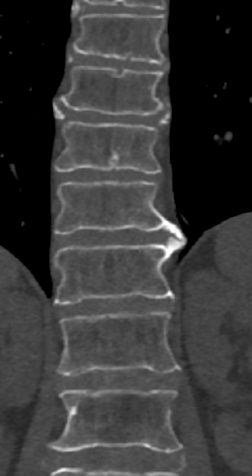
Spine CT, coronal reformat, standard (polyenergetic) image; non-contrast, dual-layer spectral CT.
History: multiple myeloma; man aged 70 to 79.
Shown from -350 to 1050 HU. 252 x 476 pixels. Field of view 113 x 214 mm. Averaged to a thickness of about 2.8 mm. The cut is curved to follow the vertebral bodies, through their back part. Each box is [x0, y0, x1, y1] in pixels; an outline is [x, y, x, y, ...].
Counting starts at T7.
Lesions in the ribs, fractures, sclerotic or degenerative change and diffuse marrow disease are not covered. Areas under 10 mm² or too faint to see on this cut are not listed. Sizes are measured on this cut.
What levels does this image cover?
The image shows T7 to L3.
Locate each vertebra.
T7: [82, 0, 165, 9]
T8: [73, 14, 165, 62]
T9: [62, 66, 163, 115]
T10: [55, 121, 161, 173]
T11: [55, 182, 182, 237]
T12: [53, 239, 182, 303]
L1: [57, 312, 179, 375]
L2: [49, 390, 182, 451]
L3: [52, 468, 178, 475]
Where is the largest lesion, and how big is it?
- Focal osteolytic lesion, 0.9 x 0.6 cm, at [120, 409, 139, 422]; mean about -30 HU.